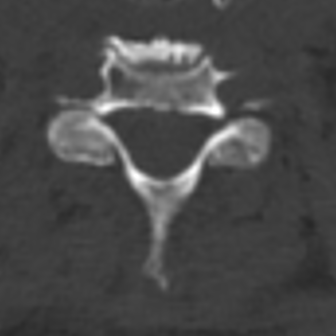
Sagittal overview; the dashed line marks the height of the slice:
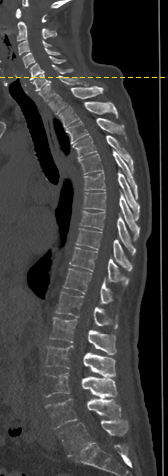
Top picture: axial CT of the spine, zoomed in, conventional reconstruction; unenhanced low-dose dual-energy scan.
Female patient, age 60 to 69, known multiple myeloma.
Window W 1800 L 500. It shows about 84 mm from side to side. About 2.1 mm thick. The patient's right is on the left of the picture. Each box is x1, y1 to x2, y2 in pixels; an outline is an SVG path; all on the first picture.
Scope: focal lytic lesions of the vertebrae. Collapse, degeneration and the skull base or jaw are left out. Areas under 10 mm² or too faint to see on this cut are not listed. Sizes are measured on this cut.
Levels in the slice: C5, C6 and C7.
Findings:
| Label | Size on this cut | Position |
|---|---|---|
| lytic lesion | 9 x 5 mm | x1=111 y1=68 x2=136 y2=98 |